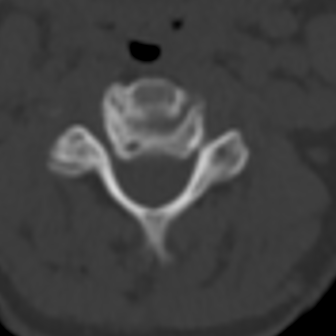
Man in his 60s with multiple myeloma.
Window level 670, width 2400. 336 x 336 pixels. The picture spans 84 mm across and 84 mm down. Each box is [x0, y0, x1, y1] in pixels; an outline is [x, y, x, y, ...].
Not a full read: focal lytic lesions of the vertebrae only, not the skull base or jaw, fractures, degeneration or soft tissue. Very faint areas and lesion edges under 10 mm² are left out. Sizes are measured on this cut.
Axial CT slice, enlarged on the vertebra, conventional image; non-contrast, dual-layer spectral CT.
Region: cervical spine.
Lesions:
No lytic lesion is recorded on this cut.